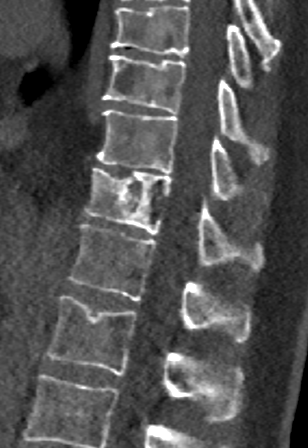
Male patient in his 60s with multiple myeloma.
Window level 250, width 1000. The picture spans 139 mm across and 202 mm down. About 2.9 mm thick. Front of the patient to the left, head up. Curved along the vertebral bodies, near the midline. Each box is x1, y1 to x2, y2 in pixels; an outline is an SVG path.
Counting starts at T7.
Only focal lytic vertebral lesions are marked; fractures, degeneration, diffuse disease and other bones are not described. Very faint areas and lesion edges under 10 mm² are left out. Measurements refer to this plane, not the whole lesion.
Spine CT, sagittal reformat, conventional reconstruction; unenhanced low-dose dual-energy scan.
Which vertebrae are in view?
Levels shown: T7 to L2.
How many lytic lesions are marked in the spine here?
Five lytic lesions.
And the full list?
0.6 x 0.4 cm lytic lesion, at x1=163 y1=36 x2=172 y2=47.
1.4 x 0.9 cm lytic lesion, at x1=115 y1=64 x2=135 y2=93.
0.7 x 0.6 cm lytic lesion, at x1=128 y1=181 x2=140 y2=196.
2.0 x 0.7 cm lytic lesion, at x1=149 y1=180 x2=164 y2=223.
0.8 x 0.5 cm lytic lesion, at x1=109 y1=317 x2=124 y2=327.